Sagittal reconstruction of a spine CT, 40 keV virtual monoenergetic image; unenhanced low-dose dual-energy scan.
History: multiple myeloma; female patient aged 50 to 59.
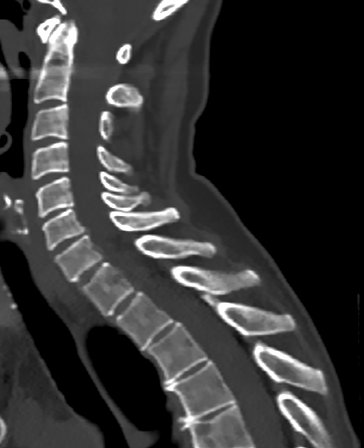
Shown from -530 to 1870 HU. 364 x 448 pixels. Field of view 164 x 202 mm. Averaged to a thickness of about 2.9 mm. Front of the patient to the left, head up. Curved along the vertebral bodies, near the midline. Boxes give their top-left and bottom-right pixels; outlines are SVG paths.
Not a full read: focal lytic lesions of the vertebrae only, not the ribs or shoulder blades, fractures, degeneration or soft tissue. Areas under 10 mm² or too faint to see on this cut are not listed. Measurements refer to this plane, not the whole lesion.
Vertebrae in view: C1 to T5.
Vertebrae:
C1: x1=38 y1=17 x2=131 y2=62; C2: x1=34 y1=22 x2=141 y2=108; C3: x1=32 y1=104 x2=113 y2=140; C4: x1=32 y1=141 x2=131 y2=177; C5: x1=36 y1=172 x2=137 y2=216; C6: x1=43 y1=192 x2=148 y2=249; C7: x1=56 y1=208 x2=178 y2=281; T1: x1=82 y1=235 x2=213 y2=315; T2: x1=116 y1=266 x2=256 y2=348; T3: x1=147 y1=298 x2=293 y2=383; T4: x1=167 y1=343 x2=324 y2=421; T5: x1=184 y1=392 x2=330 y2=447
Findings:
- Osteolytic lesion, 6 x 4 mm, at x1=197 y1=425 x2=209 y2=433.